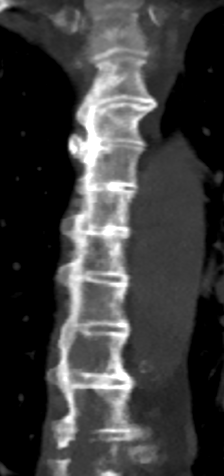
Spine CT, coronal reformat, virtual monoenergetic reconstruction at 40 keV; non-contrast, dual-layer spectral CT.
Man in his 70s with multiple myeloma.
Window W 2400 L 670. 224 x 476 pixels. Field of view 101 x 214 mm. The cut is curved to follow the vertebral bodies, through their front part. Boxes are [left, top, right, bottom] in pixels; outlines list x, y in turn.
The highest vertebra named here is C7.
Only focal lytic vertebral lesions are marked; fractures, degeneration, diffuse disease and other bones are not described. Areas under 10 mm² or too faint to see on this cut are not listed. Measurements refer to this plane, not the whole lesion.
The image shows C7 to T10.
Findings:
[{"label": "lytic lesion", "size": "21 x 16 mm", "location": "outline [78, 335, 87, 340, 96, 339, 100, 336, 106, 337, 109, 358, 102, 361, 93, 369, 72, 367, 69, 363, 69, 352]"},
{"label": "lytic lesion", "size": "19 x 14 mm", "location": "outline [87, 389, 91, 389, 106, 404, 104, 410, 108, 411, 109, 415, 104, 411, 103, 412, 101, 417, 103, 420, 102, 427, 81, 427, 77, 423, 78, 416, 85, 410, 83, 401]"},
{"label": "lytic lesion", "size": "partly shown", "location": "in 2 parts, outline [100, 445, 104, 445, 107, 448, 107, 455, 90, 463, 95, 472, 90, 475, 69, 475, 67, 468, 71, 462, 71, 458, 68, 455, 70, 448] and [123, 466, 144, 475]"}]